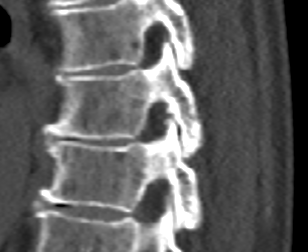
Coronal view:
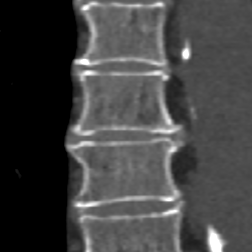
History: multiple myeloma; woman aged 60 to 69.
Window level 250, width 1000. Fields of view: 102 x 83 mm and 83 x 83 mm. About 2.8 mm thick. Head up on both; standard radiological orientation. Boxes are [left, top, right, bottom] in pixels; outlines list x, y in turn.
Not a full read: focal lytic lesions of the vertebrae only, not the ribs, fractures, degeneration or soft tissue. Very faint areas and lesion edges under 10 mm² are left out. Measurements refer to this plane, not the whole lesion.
Sagittal and coronal CT close-ups of one vertebra, conventional image; unenhanced low-dose dual-energy scan.
Thoracic spine.
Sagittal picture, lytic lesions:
Osteolytic lesion, 10 by 5 mm, at [81, 97, 97, 126].
Osteolytic lesion, 6 by 4 mm, at [106, 110, 120, 126].
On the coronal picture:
- Osteolytic lesion, 10 by 6 mm, outline [153, 96, 156, 97, 159, 105, 156, 119, 148, 124, 139, 121, 137, 115, 141, 110, 152, 109].
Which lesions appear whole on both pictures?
Sagittal [81, 97, 97, 126] matches coronal [137, 96, 159, 124]; AP 5 mm, transverse 7 mm, craniocaudal 10 mm.